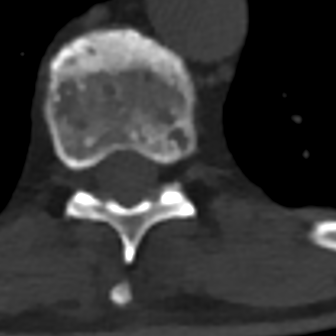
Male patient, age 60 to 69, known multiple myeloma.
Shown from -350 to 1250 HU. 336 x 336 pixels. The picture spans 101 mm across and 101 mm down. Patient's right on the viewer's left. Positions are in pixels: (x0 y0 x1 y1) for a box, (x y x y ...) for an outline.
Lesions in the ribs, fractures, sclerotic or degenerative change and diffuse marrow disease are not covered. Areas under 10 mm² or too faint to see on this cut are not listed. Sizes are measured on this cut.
Axial CT slice, enlarged on the vertebra, virtual monoenergetic reconstruction at 40 keV; unenhanced low-dose dual-energy scan.
The slice lies in the thoracic spine.
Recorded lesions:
| Finding | Size | Location |
|---|---|---|
| focal lytic lesion | 11 x 6 mm | outline (62 82 71 82 75 86 76 103 68 113 58 116 55 105 60 99) |
| focal lytic lesion | 5 x 4 mm | (158 111 173 123) |
| focal lytic lesion | 7 x 5 mm | (168 128 186 149) |